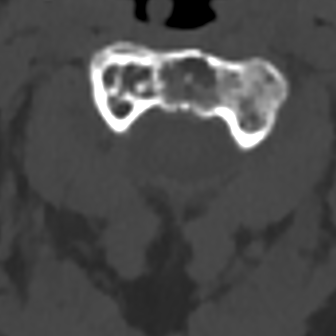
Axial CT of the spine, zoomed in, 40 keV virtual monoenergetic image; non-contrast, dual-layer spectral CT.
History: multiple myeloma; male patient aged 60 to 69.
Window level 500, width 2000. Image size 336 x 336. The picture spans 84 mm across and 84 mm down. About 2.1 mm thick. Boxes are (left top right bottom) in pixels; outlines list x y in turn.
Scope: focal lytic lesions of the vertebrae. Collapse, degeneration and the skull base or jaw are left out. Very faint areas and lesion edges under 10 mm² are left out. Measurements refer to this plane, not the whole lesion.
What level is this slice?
Level: C2.
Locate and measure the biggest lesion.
Focal lytic lesion, 14 x 11 mm, at (162 57 215 99).
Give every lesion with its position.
- Focal lytic lesion, 7 x 5 mm, at (122 65 148 87).
- Focal lytic lesion, 14 x 11 mm, at (162 57 215 99).